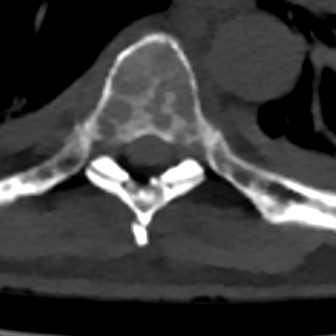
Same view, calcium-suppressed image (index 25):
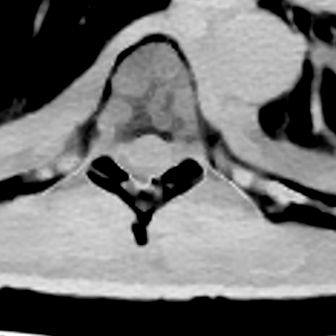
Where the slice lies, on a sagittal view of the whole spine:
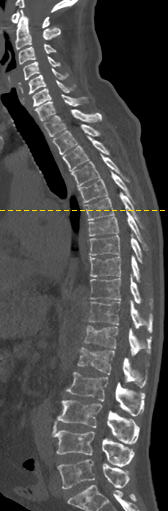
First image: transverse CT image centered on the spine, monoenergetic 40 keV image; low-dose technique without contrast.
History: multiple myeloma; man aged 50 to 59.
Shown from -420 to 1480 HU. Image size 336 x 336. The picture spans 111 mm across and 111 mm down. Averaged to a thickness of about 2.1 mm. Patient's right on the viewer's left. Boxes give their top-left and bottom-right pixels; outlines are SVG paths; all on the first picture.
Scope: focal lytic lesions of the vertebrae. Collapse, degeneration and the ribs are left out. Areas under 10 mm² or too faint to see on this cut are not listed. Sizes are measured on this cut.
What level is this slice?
The slice cuts parts of T6 and T7.
The vertebra's cross-section is at x1=86 y1=34 x2=208 y2=223.
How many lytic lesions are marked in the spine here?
Three lytic lesions.
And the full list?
- Lytic lesion, 14 mm, seen as 2 separate areas, of which the first was measured, x1=100 y1=100 x2=131 y2=138 and x1=114 y1=69 x2=151 y2=95.
- Lytic lesion, 18 mm, seen as 2 separate areas, of which the first was measured, x1=146 y1=78 x2=194 y2=128 and x1=175 y1=126 x2=197 y2=142.
- Lytic lesion, 6 mm, at x1=158 y1=46 x2=174 y2=62.